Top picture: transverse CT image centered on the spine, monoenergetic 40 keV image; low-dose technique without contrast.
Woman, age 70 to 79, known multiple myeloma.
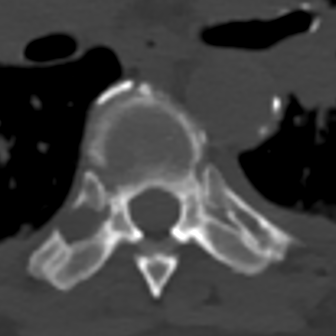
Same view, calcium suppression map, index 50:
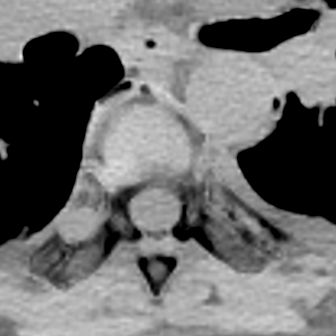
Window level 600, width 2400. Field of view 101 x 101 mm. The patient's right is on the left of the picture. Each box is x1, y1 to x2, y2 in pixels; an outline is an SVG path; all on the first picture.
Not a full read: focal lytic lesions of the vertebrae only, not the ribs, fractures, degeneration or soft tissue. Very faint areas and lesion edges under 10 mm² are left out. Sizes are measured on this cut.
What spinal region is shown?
The slice lies in the thoracic spine.
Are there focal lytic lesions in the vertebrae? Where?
No lytic lesion was outlined on this cut.